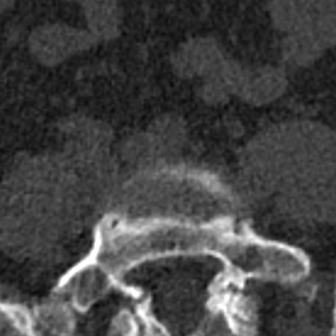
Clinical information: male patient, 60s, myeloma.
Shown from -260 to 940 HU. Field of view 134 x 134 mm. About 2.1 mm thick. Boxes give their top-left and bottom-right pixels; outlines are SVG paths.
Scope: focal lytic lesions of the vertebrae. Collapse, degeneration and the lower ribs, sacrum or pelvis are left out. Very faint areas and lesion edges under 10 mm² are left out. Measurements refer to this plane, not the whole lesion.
Spine CT, axial close-up, conventional reconstruction; low-dose technique without contrast.
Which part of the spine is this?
The slice lies in the lumbar spine.
Vertebra: x1=53 y1=214 x2=311 y2=313.
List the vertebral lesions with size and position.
No lytic lesion is recorded on this cut.